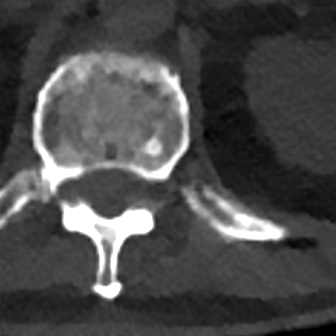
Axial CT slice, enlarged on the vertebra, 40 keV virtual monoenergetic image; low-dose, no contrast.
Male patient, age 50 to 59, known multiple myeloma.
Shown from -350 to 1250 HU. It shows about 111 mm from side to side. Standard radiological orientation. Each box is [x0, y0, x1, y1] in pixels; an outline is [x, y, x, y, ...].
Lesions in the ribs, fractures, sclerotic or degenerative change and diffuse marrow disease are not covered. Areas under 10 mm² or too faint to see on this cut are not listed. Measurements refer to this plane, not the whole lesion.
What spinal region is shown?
The slice lies in the thoracic spine.
Vertebra: [33, 53, 188, 297].
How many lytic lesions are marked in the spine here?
Three focal lytic lesions.
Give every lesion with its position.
17 mm focal lytic lesion, outline [55, 96, 60, 97, 58, 123, 55, 127, 58, 137, 49, 147, 45, 143, 42, 123, 45, 114, 53, 106].
6 mm focal lytic lesion, at [105, 142, 116, 159].
6 mm focal lytic lesion, at [143, 85, 159, 98].